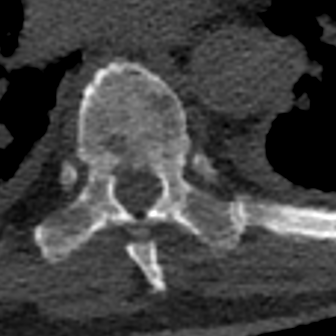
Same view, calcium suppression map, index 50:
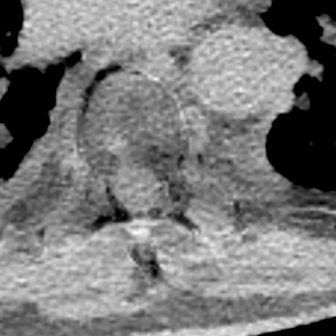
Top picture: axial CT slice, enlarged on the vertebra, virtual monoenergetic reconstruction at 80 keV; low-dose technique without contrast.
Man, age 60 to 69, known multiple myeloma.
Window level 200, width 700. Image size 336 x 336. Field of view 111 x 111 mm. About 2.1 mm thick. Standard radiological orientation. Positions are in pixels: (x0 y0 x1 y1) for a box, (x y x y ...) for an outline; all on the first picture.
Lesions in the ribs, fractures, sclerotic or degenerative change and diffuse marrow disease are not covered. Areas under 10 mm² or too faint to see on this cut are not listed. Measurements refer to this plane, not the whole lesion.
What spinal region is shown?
Thoracic spine.
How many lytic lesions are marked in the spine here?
Two focal osteolytic lesions.
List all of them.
- Focal osteolytic lesion, 8 mm, at (102 134 126 153).
- Focal osteolytic lesion, 11 mm, at (140 92 173 114).